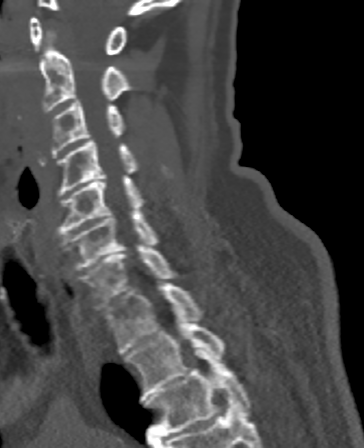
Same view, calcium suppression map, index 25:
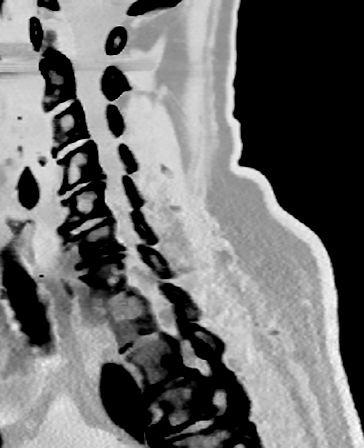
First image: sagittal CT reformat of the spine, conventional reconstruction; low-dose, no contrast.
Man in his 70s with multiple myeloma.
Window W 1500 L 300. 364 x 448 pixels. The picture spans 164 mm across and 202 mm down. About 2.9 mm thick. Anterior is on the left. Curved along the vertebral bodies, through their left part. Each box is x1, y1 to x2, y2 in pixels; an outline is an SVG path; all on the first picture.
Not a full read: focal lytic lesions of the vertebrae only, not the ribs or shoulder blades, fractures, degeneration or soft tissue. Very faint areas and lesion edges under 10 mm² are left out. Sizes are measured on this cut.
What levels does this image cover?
Vertebrae in view: C1 to T4.
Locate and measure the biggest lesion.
Focal lytic lesion, 14 x 6 mm, at x1=70 y1=154 x2=84 y2=183.
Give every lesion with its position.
- Focal lytic lesion, 5 x 4 mm, at x1=52 y1=74 x2=60 y2=83.
- Focal lytic lesion, 7 x 6 mm, at x1=61 y1=115 x2=73 y2=129.
- Focal lytic lesion, 14 x 6 mm, at x1=70 y1=154 x2=84 y2=183.
- Focal lytic lesion, 8 x 6 mm, at x1=78 y1=195 x2=90 y2=211.
- Focal lytic lesion, 10 x 4 mm, at x1=87 y1=227 x2=108 y2=240.
- Focal lytic lesion, 7 x 4 mm, at x1=113 y1=309 x2=127 y2=318.
- Focal lytic lesion, 4 x 3 mm, at x1=183 y1=388 x2=189 y2=397.